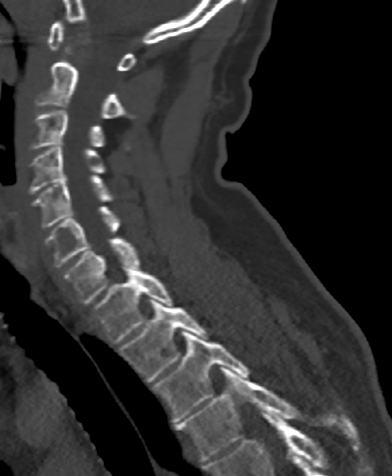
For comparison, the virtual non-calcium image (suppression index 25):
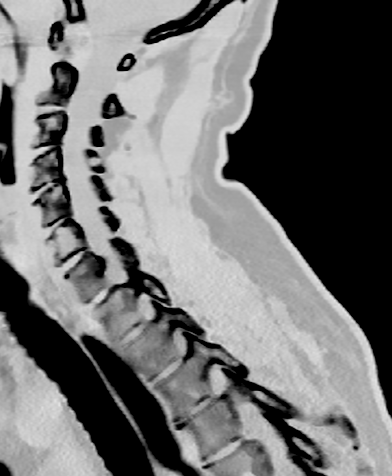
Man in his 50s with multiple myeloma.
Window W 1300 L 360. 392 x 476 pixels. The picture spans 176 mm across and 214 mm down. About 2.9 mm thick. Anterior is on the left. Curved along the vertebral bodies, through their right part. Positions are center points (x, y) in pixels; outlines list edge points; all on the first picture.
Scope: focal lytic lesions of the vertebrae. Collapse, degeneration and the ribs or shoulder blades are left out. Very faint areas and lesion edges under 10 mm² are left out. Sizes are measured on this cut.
First image: sagittal CT reformat of the spine, conventional reconstruction; low-dose technique without contrast.
The image shows C1 to T6.
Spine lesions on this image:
[{"label": "focal lytic lesion", "size": "5 by 3 mm", "location": "center (51, 120)"},
{"label": "focal lytic lesion", "size": "12 by 10 mm", "location": "center (66, 242)"},
{"label": "focal lytic lesion", "size": "8 by 4 mm", "location": "center (192, 391)"},
{"label": "focal lytic lesion", "size": "partly visible", "location": "center (247, 471)"}]